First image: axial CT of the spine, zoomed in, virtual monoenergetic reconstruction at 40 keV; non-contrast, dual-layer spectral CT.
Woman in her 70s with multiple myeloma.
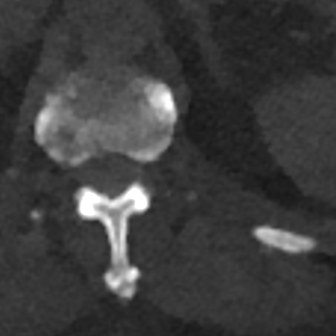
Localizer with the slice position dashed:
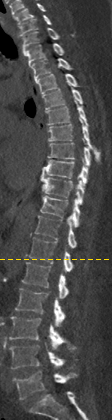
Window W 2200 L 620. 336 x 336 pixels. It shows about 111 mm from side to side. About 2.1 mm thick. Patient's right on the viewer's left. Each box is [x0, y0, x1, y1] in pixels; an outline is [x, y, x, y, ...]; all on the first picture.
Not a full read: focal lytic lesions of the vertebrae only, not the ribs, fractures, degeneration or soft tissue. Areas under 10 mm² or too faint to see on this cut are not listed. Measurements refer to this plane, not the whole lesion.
The slice passes through T12.
T12 lies at [34, 82, 175, 296].
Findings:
No lytic lesion was outlined on this cut.